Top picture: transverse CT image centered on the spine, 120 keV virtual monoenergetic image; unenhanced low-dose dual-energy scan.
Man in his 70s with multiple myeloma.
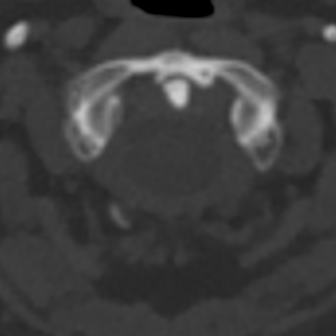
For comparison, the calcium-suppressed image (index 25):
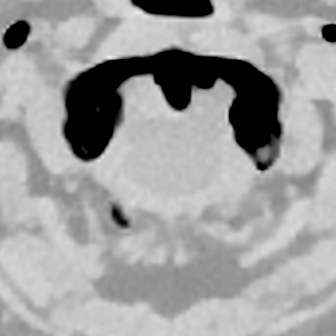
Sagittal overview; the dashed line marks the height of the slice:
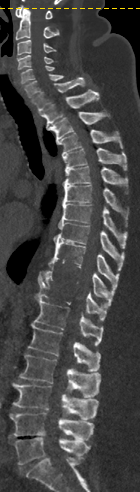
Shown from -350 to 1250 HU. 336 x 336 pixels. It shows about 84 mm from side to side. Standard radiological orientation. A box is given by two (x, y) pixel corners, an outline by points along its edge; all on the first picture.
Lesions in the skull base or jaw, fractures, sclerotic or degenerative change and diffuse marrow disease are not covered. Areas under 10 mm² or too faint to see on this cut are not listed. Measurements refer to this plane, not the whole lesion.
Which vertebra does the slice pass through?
Levels in the slice: C1 and C2.
The vertebra's cross-section is at (61, 49)-(283, 165).
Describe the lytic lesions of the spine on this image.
No lytic lesion is recorded on this cut.